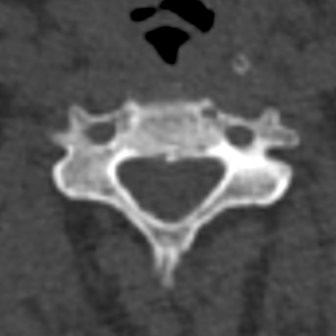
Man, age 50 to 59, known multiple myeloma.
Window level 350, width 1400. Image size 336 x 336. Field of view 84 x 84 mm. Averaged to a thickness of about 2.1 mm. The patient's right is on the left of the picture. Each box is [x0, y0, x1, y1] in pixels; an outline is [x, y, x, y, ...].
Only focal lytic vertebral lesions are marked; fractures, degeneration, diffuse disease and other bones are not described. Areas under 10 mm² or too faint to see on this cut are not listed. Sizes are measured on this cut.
Transverse CT image centered on the spine, conventional image; low-dose technique without contrast.
Cervical spine.
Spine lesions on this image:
No lytic lesion was outlined on this cut.